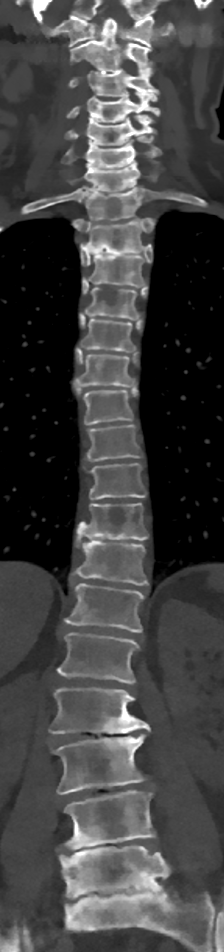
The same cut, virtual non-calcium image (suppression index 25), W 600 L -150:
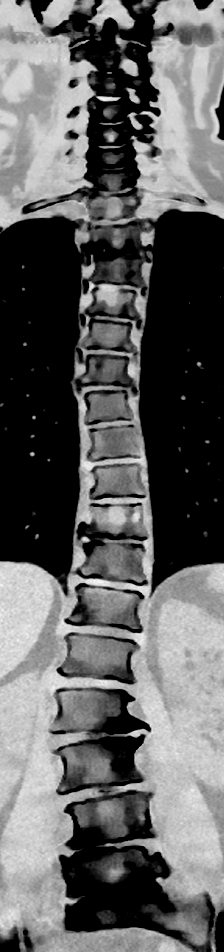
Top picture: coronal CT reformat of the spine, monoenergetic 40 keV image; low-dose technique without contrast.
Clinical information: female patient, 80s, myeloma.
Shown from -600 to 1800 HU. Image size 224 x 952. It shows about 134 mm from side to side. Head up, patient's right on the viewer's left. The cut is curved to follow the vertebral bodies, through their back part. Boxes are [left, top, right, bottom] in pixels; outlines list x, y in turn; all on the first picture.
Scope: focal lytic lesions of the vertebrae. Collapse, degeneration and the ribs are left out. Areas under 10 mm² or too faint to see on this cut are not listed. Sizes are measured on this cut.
The image shows C1 to L5.
Recorded lesions:
Focal osteolytic lesion, 8 x 5 mm, at [103, 108, 115, 115]. Focal osteolytic lesion, 9 x 6 mm, at [103, 131, 117, 141]. Focal osteolytic lesion, 14 x 12 mm, outline [103, 284, 109, 284, 117, 292, 115, 304, 108, 305, 105, 300, 101, 300, 98, 302, 97, 301, 97, 294, 99, 291, 103, 289, 101, 287]. Focal osteolytic lesion, 12 x 10 mm, seen as 2 separate areas, of which the first was measured, [109, 507, 126, 524] and [132, 513, 139, 523].
In all, four focal osteolytic lesions on this image. The largest measures 14 x 12 mm.